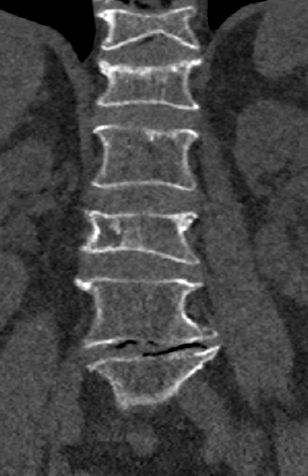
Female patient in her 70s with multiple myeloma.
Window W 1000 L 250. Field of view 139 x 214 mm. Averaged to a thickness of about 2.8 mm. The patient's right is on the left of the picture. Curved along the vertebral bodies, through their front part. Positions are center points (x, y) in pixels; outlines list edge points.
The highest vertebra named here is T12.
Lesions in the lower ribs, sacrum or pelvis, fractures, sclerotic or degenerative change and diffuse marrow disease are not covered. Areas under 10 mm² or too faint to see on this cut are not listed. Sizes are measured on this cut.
Coronal reconstruction of a spine CT, conventional image; non-contrast, dual-layer spectral CT.
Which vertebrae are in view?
Levels shown: T12 to L5.
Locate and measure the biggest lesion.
Focal lytic lesion, 1.5 x 1.0 cm, at center (109, 232).
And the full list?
- Focal lytic lesion, 1.2 x 0.9 cm, at center (173, 89).
- Focal lytic lesion, 0.8 x 0.4 cm, at center (149, 146).
- Focal lytic lesion, 1.5 x 1.0 cm, at center (109, 232).